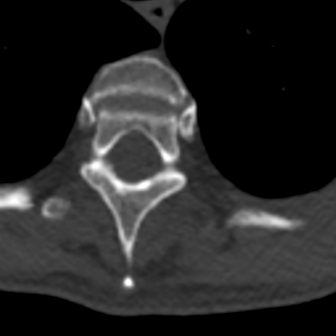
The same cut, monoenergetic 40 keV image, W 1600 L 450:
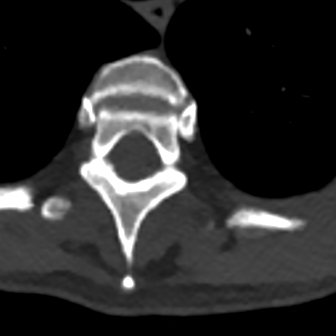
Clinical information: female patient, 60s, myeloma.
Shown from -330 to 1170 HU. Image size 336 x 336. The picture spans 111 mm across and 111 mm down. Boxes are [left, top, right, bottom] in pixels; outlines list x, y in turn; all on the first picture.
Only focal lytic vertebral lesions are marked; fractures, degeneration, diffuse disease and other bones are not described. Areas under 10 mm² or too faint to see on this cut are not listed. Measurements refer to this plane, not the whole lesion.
First image: axial CT of the spine, zoomed in, standard (polyenergetic) image; low-dose technique without contrast.
The slice lies in the thoracic spine.
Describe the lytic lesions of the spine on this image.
No lytic lesion is recorded on this cut.